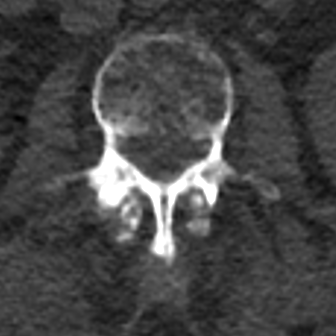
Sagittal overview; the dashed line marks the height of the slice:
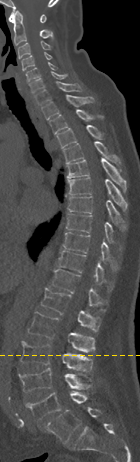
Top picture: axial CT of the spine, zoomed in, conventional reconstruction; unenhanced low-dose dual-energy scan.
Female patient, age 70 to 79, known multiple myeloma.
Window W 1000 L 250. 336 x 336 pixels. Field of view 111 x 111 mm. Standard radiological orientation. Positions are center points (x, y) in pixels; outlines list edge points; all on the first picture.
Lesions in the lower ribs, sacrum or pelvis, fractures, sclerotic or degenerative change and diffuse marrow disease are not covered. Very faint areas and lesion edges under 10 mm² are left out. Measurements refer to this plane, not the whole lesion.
The slice cuts parts of L1 and L2.
Lesions:
Focal lytic lesion, 9 x 5 mm, at center (115, 85). 16 x 9 mm focal lytic lesion, at center (189, 66).
Total: two focal lytic lesions. Largest: 16 x 9 mm.